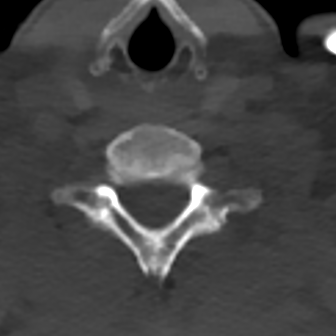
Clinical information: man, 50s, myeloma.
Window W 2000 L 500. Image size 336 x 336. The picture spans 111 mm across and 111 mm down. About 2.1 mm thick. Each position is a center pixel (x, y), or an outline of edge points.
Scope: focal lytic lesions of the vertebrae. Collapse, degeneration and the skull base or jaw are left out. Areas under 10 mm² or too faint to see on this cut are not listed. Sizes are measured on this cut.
Axial CT of the spine, zoomed in, monoenergetic 40 keV image; unenhanced low-dose dual-energy scan.
Cervical spine.
The slice cuts parts of C6 and C7.
Recorded lesions:
No focal lytic lesion is marked on this image.